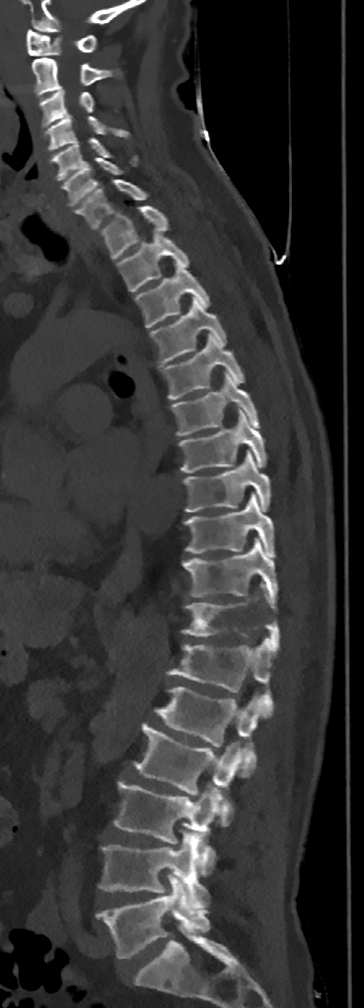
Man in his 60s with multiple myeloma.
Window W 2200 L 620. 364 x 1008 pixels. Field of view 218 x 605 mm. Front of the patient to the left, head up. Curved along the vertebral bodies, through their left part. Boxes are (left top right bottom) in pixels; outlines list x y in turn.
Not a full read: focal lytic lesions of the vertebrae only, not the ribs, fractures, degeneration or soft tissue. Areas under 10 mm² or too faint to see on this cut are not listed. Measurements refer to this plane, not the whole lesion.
Sagittal CT reformat of the spine, monoenergetic 40 keV image; non-contrast, dual-layer spectral CT.
Vertebrae in view: C1 to L5.
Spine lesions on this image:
Lytic lesion, 8 x 5 mm, at (95 209 105 217).
Lytic lesion, 13 x 10 mm, at (183 406 202 422).
Lytic lesion, 9 x 6 mm, at (214 488 224 501).
Lytic lesion, 15 x 8 mm, at (208 566 221 589).
Lytic lesion, 24 x 15 mm, at (211 607 247 631).
Lytic lesion, 12 x 10 mm, at (191 651 207 670).
Lytic lesion, 11 x 7 mm, at (219 653 233 667).
Lytic lesion, 11 x 8 mm, at (173 754 187 767).